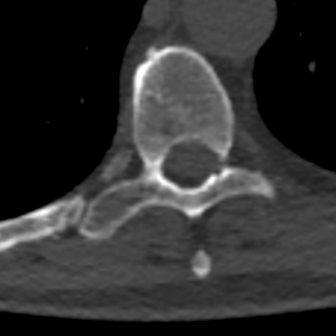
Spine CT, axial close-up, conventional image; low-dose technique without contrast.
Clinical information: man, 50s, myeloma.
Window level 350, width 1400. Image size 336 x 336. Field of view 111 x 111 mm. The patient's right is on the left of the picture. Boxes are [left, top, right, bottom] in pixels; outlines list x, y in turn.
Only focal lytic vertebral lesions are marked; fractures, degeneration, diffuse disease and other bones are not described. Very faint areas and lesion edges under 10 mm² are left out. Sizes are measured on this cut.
The slice lies in the thoracic spine.
The slice cuts parts of T5 and T6.
The vertebra's cross-section is at [79, 46, 275, 238].
Lesions:
No focal lytic lesion is marked on this image.